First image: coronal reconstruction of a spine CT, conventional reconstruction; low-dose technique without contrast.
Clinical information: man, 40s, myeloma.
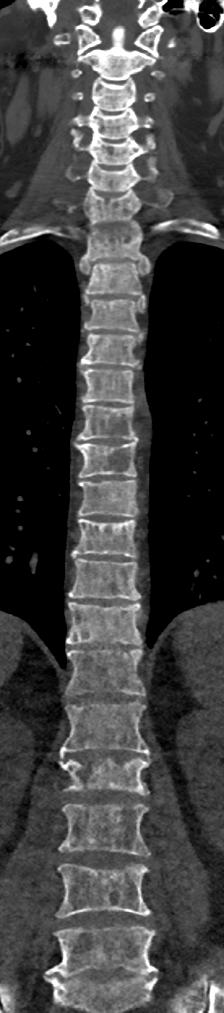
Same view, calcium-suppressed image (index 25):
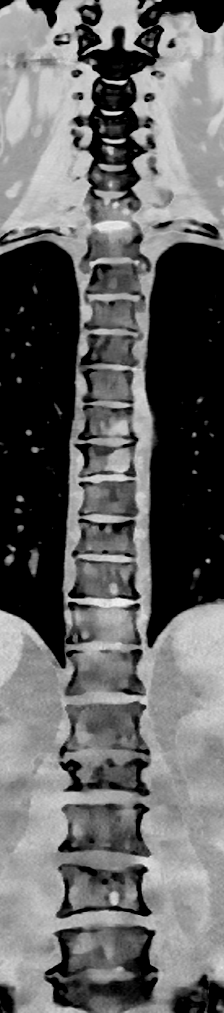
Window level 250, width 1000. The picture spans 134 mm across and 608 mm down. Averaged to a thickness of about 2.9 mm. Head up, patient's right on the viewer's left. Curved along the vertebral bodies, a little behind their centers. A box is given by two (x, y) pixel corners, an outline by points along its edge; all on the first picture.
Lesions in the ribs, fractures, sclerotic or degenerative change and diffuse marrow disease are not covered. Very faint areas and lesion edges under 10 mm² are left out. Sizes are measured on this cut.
The image shows C1 to L5.
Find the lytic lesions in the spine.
| Finding | Size | Location |
|---|---|---|
| focal lytic lesion | 0.7 x 0.4 cm | (103, 146)-(113, 153) |
| focal lytic lesion | 1.0 x 0.7 cm, mean about 210 HU | (115, 378)-(127, 392) |
| focal lytic lesion | 1.4 x 0.9 cm, mean about 90 HU | (106, 420)-(127, 436) |
| focal lytic lesion | 1.7 x 1.3 cm, mean about 80 HU | (104, 449)-(129, 471) |
| focal lytic lesion | 0.8 x 0.5 cm | (109, 582)-(117, 594) |
| focal lytic lesion | 0.9 x 0.3 cm | (75, 609)-(80, 623) |
| focal lytic lesion | 0.6 x 0.4 cm | (82, 630)-(88, 638) |
| focal lytic lesion | 0.5 x 0.3 cm | (121, 681)-(127, 686) |
| focal lytic lesion | 1.2 x 0.8 cm, mean about 80 HU | (76, 732)-(94, 744) |
| focal lytic lesion | 0.8 x 0.6 cm | (119, 735)-(131, 745) |
| focal lytic lesion | 1.2 x 0.9 cm, mean about 40 HU | (76, 764)-(92, 782) |
| focal lytic lesion | 1.4 x 0.7 cm, mean about 40 HU | (72, 824)-(83, 846) |
| focal lytic lesion | 1.5 x 0.9 cm, mean about 60 HU | in 2 parts (size of the first), (120, 809)-(135, 832) and (125, 841)-(129, 848) |
| focal lytic lesion | 0.9 x 0.6 cm, mean about 30 HU | (109, 891)-(118, 904) |
| focal lytic lesion | 1.6 x 0.8 cm, mean about 60 HU | (125, 875)-(137, 900) |
| focal lytic lesion | 1.5 x 1.1 cm, mean about 50 HU | (73, 933)-(93, 952) |